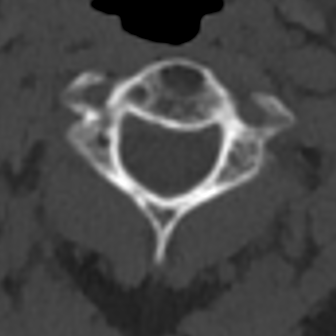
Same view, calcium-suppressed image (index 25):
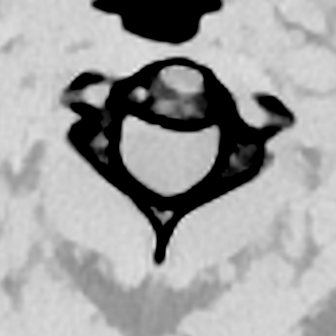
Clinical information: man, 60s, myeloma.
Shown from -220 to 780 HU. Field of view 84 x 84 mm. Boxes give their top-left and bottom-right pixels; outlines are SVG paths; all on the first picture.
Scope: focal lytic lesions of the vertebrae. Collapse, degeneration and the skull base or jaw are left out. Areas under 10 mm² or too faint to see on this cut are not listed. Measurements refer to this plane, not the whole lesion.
Top picture: transverse CT image centered on the spine, 120 keV virtual monoenergetic image; low-dose, no contrast.
Level: C2.
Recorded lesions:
1.1 x 0.7 cm lytic lesion, seen as 2 separate areas, of which the first was measured, x1=161 y1=65 x2=203 y2=95 and x1=157 y1=100 x2=191 y2=115.
Summary: one lytic lesion.